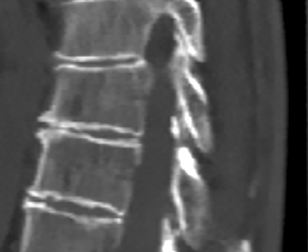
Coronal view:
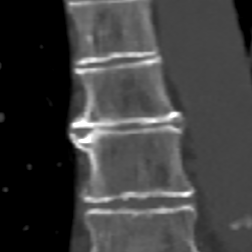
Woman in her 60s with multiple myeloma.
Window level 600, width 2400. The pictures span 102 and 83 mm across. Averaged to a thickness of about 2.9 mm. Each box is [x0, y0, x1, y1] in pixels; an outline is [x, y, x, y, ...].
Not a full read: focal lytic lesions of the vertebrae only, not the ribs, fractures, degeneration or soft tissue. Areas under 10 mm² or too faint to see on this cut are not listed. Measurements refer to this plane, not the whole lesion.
Sagittal and coronal CT close-ups of one vertebra, monoenergetic 40 keV image; low-dose technique without contrast.
Thoracic spine.
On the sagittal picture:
- Osteolytic lesion, 8 by 4 mm, at [69, 95, 82, 117].
- Osteolytic lesion, 9 by 3 mm, at [59, 165, 69, 190].
- Osteolytic lesion, 6 by 3 mm, at [90, 147, 99, 163].
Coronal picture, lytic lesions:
- Osteolytic lesion, 15 by 11 mm, at [91, 8, 124, 51].
- Osteolytic lesion, 21 by 13 mm, at [96, 74, 157, 113].
- Osteolytic lesion, 10 by 6 mm, at [152, 159, 169, 187].
- Osteolytic lesion, partly visible, at [162, 229, 175, 251].
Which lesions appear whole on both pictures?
Sagittal [69, 95, 82, 117] matches coronal [96, 74, 157, 113]; AP 4 mm, transverse 20 mm, craniocaudal 13 mm.
The lesion at [59, 165, 69, 190] (sagittal) is the one at [152, 159, 169, 187] (coronal): 3 mm front to back, 6 mm side to side, 9 mm tall.